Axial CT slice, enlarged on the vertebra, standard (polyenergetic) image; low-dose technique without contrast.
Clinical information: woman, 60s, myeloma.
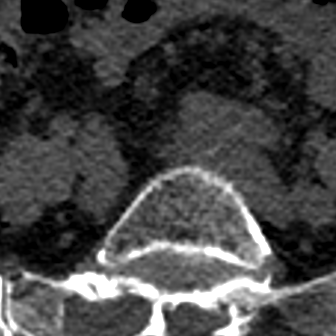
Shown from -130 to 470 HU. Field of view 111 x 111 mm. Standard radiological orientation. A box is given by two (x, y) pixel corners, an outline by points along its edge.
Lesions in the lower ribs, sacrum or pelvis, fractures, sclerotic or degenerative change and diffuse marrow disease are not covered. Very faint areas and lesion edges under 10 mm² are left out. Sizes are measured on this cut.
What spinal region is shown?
The slice lies in the lumbar spine.
The vertebra's cross-section is at (99, 165)-(269, 268).
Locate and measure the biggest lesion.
Osteolytic lesion, 7 x 3 mm, at (176, 229)-(196, 238).
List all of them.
- Osteolytic lesion, 7 x 3 mm, at (176, 229)-(196, 238).
- Osteolytic lesion, 5 x 4 mm, at (223, 237)-(237, 250).